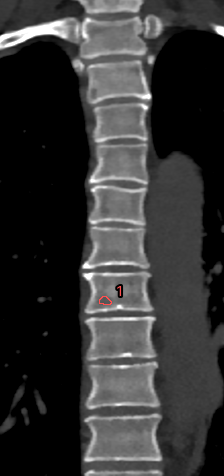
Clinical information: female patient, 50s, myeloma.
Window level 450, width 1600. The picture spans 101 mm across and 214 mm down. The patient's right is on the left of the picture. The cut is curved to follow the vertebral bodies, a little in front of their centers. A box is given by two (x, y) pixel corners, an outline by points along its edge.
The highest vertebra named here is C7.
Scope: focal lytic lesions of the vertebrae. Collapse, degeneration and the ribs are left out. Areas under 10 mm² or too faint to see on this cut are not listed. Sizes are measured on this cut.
Coronal CT reformat of the spine, monoenergetic 40 keV image; low-dose, no contrast.
Levels shown: C7 to T11.
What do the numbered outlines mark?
1. 0.5 x 0.3 cm focal osteolytic lesion, at (100, 297)-(110, 303).